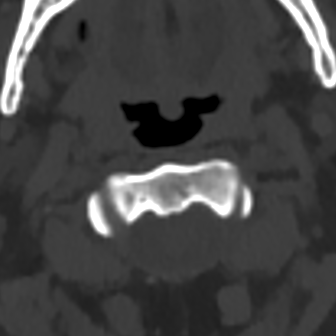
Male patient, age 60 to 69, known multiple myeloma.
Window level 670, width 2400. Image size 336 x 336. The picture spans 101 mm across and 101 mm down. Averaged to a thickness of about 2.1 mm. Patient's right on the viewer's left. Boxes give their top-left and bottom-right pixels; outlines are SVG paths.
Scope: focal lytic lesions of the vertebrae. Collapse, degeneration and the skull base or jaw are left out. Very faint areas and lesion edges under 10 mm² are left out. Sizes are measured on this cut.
Transverse CT image centered on the spine, monoenergetic 40 keV image; low-dose technique without contrast.
Levels in the slice: C1 and C2.
Vertebra: x1=107 y1=159 x2=236 y2=222.
Recorded lesions:
No lytic lesion is recorded on this cut.